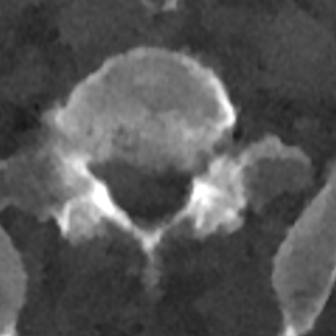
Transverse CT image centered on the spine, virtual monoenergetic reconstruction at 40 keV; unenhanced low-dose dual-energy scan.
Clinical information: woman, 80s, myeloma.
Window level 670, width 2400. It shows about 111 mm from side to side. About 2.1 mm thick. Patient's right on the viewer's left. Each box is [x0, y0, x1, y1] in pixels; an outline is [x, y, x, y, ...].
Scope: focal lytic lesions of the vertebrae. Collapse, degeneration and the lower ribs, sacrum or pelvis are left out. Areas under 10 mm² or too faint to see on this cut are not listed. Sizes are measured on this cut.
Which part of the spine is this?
The slice lies in the lumbar spine.
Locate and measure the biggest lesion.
No lytic lesion was outlined on this cut.